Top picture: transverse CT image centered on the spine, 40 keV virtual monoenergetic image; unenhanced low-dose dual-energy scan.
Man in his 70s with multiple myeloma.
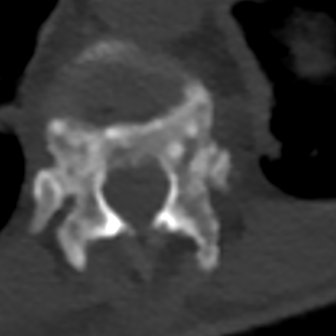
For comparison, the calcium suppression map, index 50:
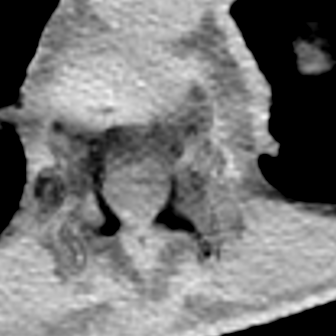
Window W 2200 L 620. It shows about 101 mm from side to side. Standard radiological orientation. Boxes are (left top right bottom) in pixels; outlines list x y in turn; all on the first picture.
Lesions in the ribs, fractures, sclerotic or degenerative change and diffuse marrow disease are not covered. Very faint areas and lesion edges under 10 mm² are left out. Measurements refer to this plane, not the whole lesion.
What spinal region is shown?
Region: thoracic spine.
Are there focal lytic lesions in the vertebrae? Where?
- 0.8 x 0.4 cm lytic lesion, at (181 138 196 163).